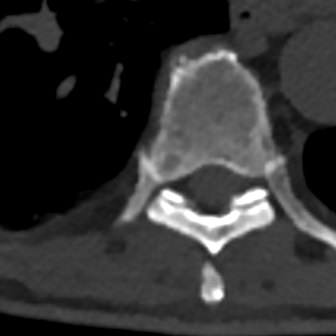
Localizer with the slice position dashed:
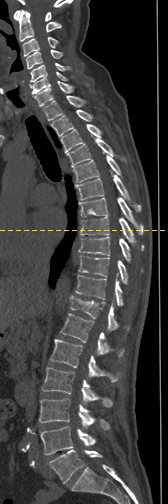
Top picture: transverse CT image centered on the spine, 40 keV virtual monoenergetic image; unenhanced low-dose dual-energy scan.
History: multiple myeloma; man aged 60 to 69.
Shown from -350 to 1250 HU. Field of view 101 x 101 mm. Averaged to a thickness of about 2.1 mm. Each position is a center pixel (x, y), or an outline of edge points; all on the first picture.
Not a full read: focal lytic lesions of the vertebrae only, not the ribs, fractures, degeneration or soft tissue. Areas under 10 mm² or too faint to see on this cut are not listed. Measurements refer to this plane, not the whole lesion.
The slice cuts parts of T7, T8 and T9.
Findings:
Focal osteolytic lesion, 6 by 5 mm, at center (171, 162).